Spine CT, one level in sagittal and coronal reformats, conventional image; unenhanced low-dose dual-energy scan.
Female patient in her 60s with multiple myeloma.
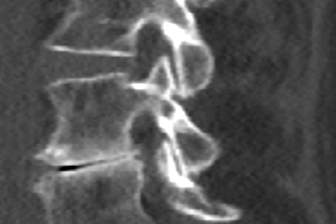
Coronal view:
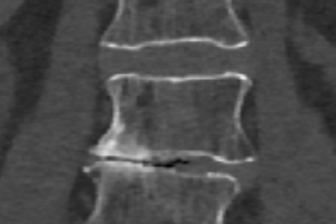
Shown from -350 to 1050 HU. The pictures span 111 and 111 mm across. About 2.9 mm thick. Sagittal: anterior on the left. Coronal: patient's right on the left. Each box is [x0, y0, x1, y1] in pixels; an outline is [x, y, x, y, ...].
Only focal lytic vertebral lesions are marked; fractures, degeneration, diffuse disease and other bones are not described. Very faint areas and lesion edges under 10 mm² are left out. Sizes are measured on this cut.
The pictures show the lumbar spine.
The pictures are centered on L3. Also in view: L2 and L4.
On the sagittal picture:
| Label | Size on this cut | Position |
|---|---|---|
| lytic lesion | partly visible | [85, 0, 135, 23] |
| lytic lesion | 6 x 4 mm | [107, 27, 124, 39] |
| lytic lesion | 10 x 8 mm | seen as 2 separate areas, of which the first was measured, [64, 84, 87, 113] and [93, 80, 113, 105] |
| lytic lesion | 8 x 6 mm | [91, 180, 109, 205] |
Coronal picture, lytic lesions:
| Label | Size on this cut | Position |
|---|---|---|
| lytic lesion | partly visible | seen as 2 separate areas, [137, 0, 161, 9] and [152, 10, 162, 26] |
| lytic lesion | 11 x 6 mm | seen as 2 separate areas, of which the first was measured, [137, 83, 156, 116] and [122, 80, 129, 96] |
| lytic lesion | 7 x 4 mm | [210, 134, 221, 151] |
| lytic lesion | 6 x 4 mm | [238, 141, 251, 156] |